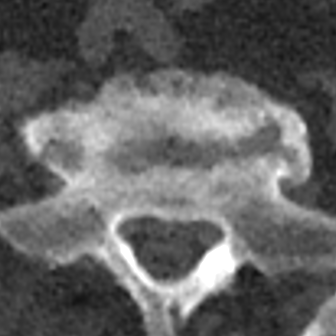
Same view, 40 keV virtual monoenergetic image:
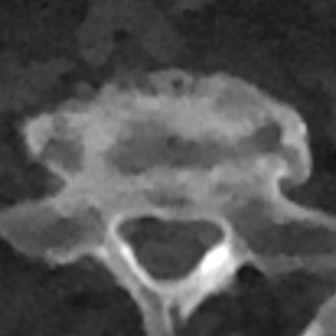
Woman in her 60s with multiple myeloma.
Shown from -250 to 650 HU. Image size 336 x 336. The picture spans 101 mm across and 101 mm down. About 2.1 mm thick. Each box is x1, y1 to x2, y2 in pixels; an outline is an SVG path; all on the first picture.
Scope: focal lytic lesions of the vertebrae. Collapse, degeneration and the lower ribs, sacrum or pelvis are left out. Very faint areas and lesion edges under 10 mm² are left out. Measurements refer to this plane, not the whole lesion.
First image: transverse CT image centered on the spine, 80 keV virtual monoenergetic image; low-dose technique without contrast.
Lumbar spine.
Vertebra: x1=36 y1=74 x2=270 y2=151.
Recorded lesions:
No lytic lesion is recorded on this cut.